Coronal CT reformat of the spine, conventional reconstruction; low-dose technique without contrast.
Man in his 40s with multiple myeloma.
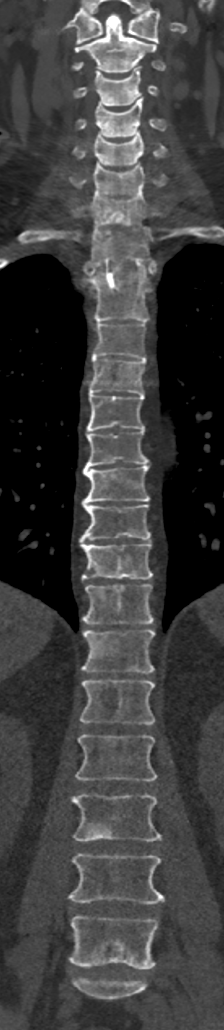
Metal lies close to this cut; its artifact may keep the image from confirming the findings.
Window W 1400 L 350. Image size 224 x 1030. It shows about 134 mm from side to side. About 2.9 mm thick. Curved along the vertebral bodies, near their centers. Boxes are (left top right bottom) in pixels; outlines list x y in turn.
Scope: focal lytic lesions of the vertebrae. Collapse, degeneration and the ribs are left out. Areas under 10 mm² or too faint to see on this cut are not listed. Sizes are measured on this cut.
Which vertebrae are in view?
Levels shown: C1 to L5.
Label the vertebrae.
C1: (65 8 186 44)
C2: (72 14 165 72)
C3: (74 67 158 105)
C4: (76 97 165 136)
C5: (72 132 167 165)
C6: (70 162 167 194)
C7: (72 192 159 223)
T1: (92 224 149 266)
T2: (92 262 146 308)
T3: (95 295 148 321)
T4: (93 324 146 360)
T5: (89 358 144 395)
T6: (87 394 144 430)
T7: (85 432 148 468)
T8: (83 467 149 503)
T9: (80 504 151 541)
T10: (80 544 152 579)
T11: (82 584 152 624)
T12: (82 630 154 672)
L1: (80 680 154 724)
L2: (75 735 156 781)
L3: (72 795 160 840)
L4: (69 853 164 904)
L5: (69 917 157 969)
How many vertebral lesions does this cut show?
Two focal osteolytic lesions.
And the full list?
- Focal osteolytic lesion, 10 by 4 mm, at (111 364 117 379).
- Focal osteolytic lesion, 14 by 11 mm, at (100 688 117 709).